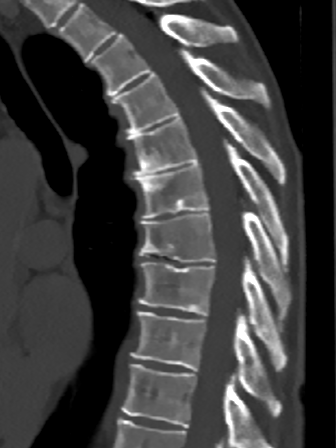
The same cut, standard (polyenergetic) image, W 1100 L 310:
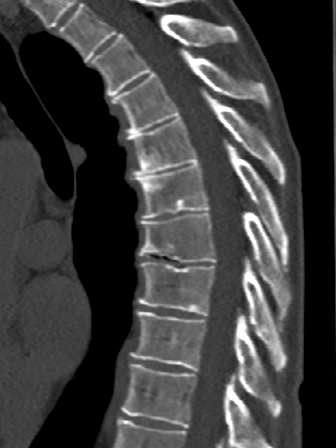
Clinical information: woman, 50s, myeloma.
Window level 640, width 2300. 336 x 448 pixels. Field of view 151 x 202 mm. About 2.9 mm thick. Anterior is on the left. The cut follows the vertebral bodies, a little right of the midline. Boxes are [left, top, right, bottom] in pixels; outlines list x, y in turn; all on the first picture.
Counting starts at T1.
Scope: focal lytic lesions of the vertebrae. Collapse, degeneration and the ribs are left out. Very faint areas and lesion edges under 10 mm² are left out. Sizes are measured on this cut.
Top picture: spine CT, sagittal reformat, monoenergetic 40 keV image; low-dose, no contrast.
Vertebrae in view: T1 to T11.
Levels:
T1: [24, 0, 75, 26]; T2: [59, 0, 190, 60]; T3: [91, 15, 237, 95]; T4: [112, 50, 268, 133]; T5: [129, 91, 283, 182]; T6: [137, 143, 288, 269]; T7: [139, 212, 290, 313]; T8: [139, 262, 286, 368]; T9: [131, 312, 281, 414]; T10: [122, 365, 272, 447]; T11: [113, 419, 220, 447]
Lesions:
Focal lytic lesion, 10 by 6 mm, at [160, 181, 175, 202]. Focal lytic lesion, 6 by 4 mm, at [152, 231, 162, 243]. Focal lytic lesion, 11 by 9 mm, outline [168, 275, 177, 277, 177, 286, 175, 289, 177, 294, 175, 296, 157, 291, 156, 289, 156, 285, 168, 283]. Focal lytic lesion, 5 by 3 mm, at [157, 334, 168, 342]. 11 by 9 mm focal lytic lesion, at [135, 378, 158, 399].
In all, five focal lytic lesions on this image.